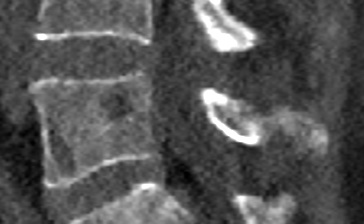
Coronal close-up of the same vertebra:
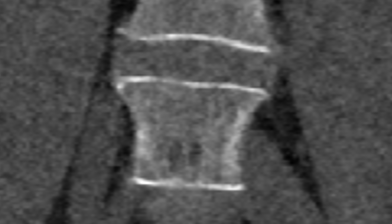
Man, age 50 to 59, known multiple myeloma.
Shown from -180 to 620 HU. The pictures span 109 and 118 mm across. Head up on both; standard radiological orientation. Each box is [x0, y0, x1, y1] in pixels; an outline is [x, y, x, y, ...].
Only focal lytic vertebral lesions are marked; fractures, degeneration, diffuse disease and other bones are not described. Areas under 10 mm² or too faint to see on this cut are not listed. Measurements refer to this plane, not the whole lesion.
Sagittal and coronal CT close-ups of one vertebra, conventional image; low-dose technique without contrast.
Region: lumbar spine.
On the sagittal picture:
Lytic lesion, 14 x 6 mm, at [51, 130, 76, 173].
Lytic lesion, 11 x 9 mm, at [100, 84, 131, 119].
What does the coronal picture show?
Lytic lesion, 12 x 10 mm, at [166, 138, 201, 172].
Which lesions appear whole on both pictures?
Sagittal [51, 130, 76, 173] matches coronal [166, 138, 201, 172]; AP 8 mm, transverse 11 mm, craniocaudal 13 mm.